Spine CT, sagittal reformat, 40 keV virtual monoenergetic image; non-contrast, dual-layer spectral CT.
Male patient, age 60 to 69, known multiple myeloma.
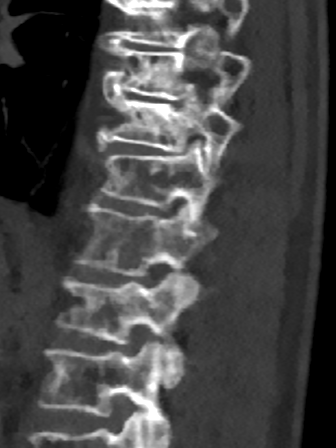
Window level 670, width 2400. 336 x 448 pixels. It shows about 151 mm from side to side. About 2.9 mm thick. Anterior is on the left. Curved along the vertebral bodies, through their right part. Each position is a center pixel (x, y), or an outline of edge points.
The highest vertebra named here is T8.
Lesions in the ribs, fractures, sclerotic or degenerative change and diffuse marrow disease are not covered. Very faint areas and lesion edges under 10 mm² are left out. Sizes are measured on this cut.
Levels shown: T8 to L3.
Lesions:
Lytic lesion, 5 x 4 mm, at center (164, 139). 6 x 6 mm lytic lesion, at center (220, 127). Lytic lesion, 33 x 16 mm, in 2 parts (size of the first), outline (138, 162) (146, 162) (148, 171) (151, 174) (155, 174) (164, 168) (168, 177) (172, 177) (179, 172) (190, 172) (197, 179) (199, 185) (190, 186) (186, 183) (175, 183) (171, 187) (153, 185) (154, 191) (163, 195) (164, 199) (145, 196) (136, 185) (132, 192) (127, 192) (127, 187) (131, 185) (131, 181) (138, 175) (136, 172) and center (124, 165). Lytic lesion, 25 x 21 mm, outline (122, 222) (128, 222) (129, 224) (125, 229) (121, 225) (117, 227) (117, 231) (122, 237) (114, 240) (112, 244) (120, 245) (129, 241) (131, 234) (139, 228) (152, 231) (150, 235) (152, 245) (141, 249) (145, 255) (141, 257) (141, 263) (136, 268) (120, 268) (116, 248) (107, 248) (101, 253) (99, 246) (101, 241) (106, 239) (110, 233) (116, 231) (112, 225). Lytic lesion, 16 x 13 mm, outline (106, 297) (111, 301) (123, 305) (122, 310) (115, 318) (117, 327) (114, 330) (110, 330) (109, 322) (107, 320) (105, 320) (104, 323) (92, 322) (92, 315) (105, 303). Lytic lesion, 25 x 16 mm, outline (94, 365) (98, 366) (98, 373) (101, 376) (105, 373) (105, 366) (108, 365) (110, 368) (115, 369) (124, 379) (120, 383) (112, 385) (107, 384) (103, 380) (97, 382) (95, 385) (95, 403) (90, 405) (83, 403) (80, 396) (73, 397) (73, 381) (80, 380) (86, 367) (92, 367). Partly shown lytic lesion, at center (72, 443).
Summary: seven lytic lesions.